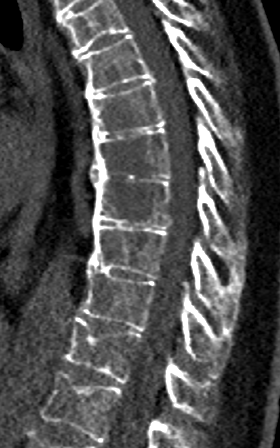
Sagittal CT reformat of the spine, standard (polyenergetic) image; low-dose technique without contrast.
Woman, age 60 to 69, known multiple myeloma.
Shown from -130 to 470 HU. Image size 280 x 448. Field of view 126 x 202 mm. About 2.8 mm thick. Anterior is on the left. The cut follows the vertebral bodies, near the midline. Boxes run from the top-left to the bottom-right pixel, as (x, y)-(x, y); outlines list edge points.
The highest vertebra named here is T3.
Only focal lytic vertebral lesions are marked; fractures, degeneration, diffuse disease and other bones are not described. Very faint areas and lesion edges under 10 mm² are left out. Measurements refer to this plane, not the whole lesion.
The image shows T3 to L1.
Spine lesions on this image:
Focal lytic lesion, 11 x 6 mm, seen as 2 separate areas, of which the first was measured, (76, 17)-(91, 40) and (93, 7)-(106, 27). Focal lytic lesion, 7 x 6 mm, at (105, 67)-(119, 82). Focal lytic lesion, 8 x 3 mm, at (130, 60)-(140, 74). 24 x 17 mm focal lytic lesion, seen as 3 separate areas, of which the first was measured, outline (110, 182) (131, 185) (143, 183) (148, 188) (147, 190) (152, 193) (152, 206) (148, 218) (145, 220) (121, 218) (107, 197), outline (139, 137) (146, 138) (144, 141) (146, 147) (144, 160) (152, 167) (152, 170) (145, 176) (110, 171) (107, 168) (107, 159) (103, 153) (103, 144) (134, 140) and (153, 135)-(160, 143). 16 x 10 mm focal lytic lesion, seen as 2 separate areas, of which the first was measured, (124, 231)-(146, 265) and (101, 232)-(122, 260). 18 x 11 mm focal lytic lesion, at (92, 274)-(116, 313).
Summary: six focal lytic lesions. The largest measures 24 x 17 mm.